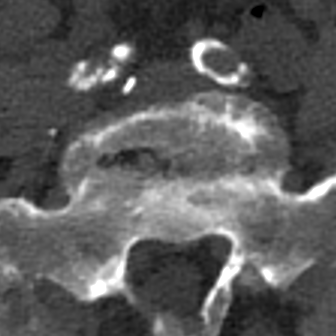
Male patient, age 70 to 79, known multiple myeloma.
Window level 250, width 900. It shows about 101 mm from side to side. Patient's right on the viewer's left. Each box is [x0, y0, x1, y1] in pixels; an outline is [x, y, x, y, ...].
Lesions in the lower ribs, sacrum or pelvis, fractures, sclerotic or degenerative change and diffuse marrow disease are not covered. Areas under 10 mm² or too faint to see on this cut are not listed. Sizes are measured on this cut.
Axial CT of the spine, zoomed in, virtual monoenergetic reconstruction at 80 keV; low-dose, no contrast.
The slice lies in the lumbar spine.
Level: L5.
Recorded lesions:
No focal lytic lesion is marked on this image.